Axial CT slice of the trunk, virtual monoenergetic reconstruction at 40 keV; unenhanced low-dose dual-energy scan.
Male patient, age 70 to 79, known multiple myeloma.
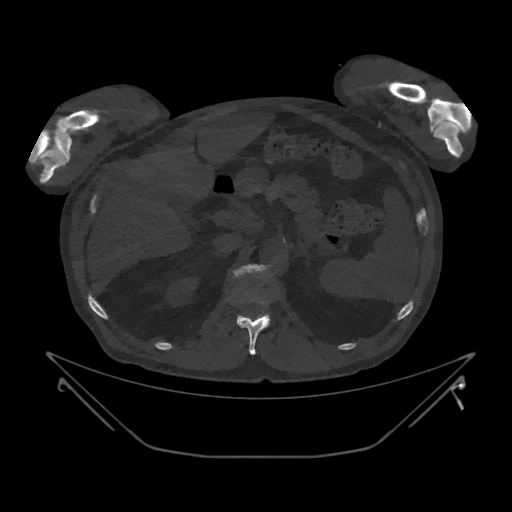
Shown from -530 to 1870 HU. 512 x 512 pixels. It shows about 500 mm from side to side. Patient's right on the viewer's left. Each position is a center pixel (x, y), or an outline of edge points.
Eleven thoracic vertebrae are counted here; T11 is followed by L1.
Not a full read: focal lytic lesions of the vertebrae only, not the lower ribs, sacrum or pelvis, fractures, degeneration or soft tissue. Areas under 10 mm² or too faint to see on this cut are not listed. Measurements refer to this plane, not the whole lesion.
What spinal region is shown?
Lumbar spine.
Levels in the slice: L1 and L2.
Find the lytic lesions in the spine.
No focal lytic lesion is marked on this image.